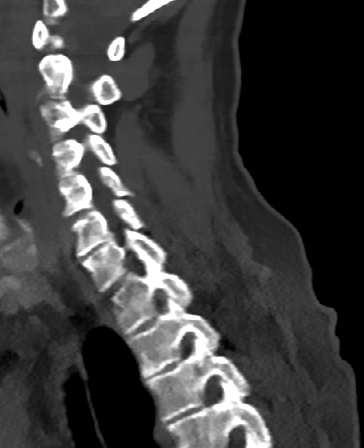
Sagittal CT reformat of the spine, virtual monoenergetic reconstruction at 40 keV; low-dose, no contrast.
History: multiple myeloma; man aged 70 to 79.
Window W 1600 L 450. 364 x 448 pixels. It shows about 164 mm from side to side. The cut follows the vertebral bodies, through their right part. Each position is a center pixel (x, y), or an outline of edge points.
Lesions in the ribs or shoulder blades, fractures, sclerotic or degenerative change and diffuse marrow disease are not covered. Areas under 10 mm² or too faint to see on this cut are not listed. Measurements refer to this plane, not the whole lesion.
The image shows C1 to T4.
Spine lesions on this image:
No focal lytic lesion is marked on this image.